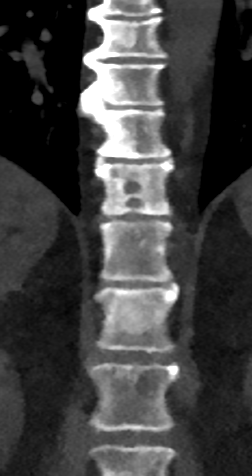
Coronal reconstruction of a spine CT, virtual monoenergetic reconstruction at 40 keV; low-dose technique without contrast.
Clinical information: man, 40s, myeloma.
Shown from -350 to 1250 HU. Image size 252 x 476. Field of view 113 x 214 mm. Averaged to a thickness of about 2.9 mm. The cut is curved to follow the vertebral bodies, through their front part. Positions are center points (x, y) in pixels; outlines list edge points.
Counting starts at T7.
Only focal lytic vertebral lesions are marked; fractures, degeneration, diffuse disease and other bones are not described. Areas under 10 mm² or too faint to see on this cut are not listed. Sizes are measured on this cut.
Levels shown: T7 to L3.
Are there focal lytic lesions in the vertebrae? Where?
| Finding | Size | Location |
|---|---|---|
| lytic lesion | 7 x 5 mm | center (132, 187) |
| lytic lesion | 7 x 4 mm | center (133, 202) |